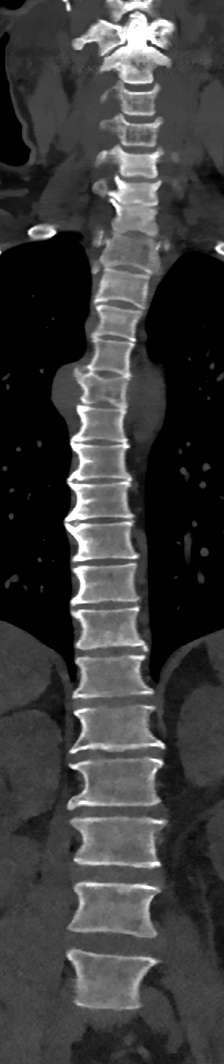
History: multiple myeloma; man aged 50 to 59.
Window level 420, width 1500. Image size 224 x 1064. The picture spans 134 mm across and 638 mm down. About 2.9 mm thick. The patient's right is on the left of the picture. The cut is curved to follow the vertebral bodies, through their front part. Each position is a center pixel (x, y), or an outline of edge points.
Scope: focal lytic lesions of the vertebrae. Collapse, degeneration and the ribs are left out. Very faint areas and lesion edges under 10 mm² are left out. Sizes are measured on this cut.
Coronal CT reformat of the spine, virtual monoenergetic reconstruction at 40 keV; low-dose technique without contrast.
Levels shown: C1 to L5.
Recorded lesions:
- Focal osteolytic lesion, 7 x 5 mm, at center (138, 65).
- Focal osteolytic lesion, 16 x 7 mm, at center (138, 135).
- Focal osteolytic lesion, 12 x 7 mm, at center (142, 254).